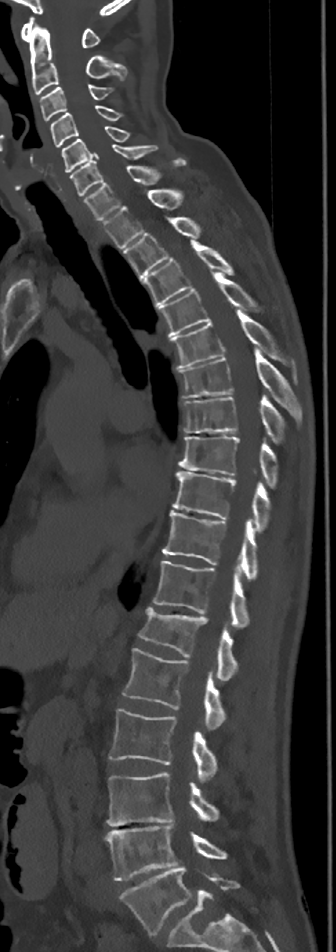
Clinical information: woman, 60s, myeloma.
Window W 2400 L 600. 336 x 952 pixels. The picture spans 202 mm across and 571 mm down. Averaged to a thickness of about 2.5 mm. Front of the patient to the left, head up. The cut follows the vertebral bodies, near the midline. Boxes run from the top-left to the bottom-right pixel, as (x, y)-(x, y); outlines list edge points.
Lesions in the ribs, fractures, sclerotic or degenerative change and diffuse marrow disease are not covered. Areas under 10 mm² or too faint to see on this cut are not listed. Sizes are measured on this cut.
Sagittal reconstruction of a spine CT, virtual monoenergetic reconstruction at 40 keV; unenhanced low-dose dual-energy scan.
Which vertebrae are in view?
The image shows C1 to L5.
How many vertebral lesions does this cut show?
15 focal osteolytic lesions.
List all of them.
- 10 mm focal osteolytic lesion, at (36, 64)-(49, 73).
- 4 mm focal osteolytic lesion, at (70, 157)-(75, 163).
- 13 mm focal osteolytic lesion, at (131, 252)-(145, 271).
- 14 mm focal osteolytic lesion, at (145, 237)-(160, 255).
- 11 mm focal osteolytic lesion, at (152, 278)-(162, 294).
- 10 mm focal osteolytic lesion, at (206, 257)-(220, 265).
- 12 mm focal osteolytic lesion, at (171, 310)-(177, 329).
- 5 mm focal osteolytic lesion, in 2 parts (size of the first), (210, 343)-(217, 350) and (211, 329)-(214, 336).
- 5 mm focal osteolytic lesion, at (187, 387)-(192, 393).
- 9 mm focal osteolytic lesion, at (202, 372)-(207, 387).
- 6 mm focal osteolytic lesion, at (197, 411)-(202, 420).
- 10 mm focal osteolytic lesion, at (196, 445)-(203, 461).
- 8 mm focal osteolytic lesion, at (183, 591)-(191, 602).
- 16 mm focal osteolytic lesion, at (149, 783)-(165, 809).
- 6 mm focal osteolytic lesion, at (160, 883)-(168, 888).